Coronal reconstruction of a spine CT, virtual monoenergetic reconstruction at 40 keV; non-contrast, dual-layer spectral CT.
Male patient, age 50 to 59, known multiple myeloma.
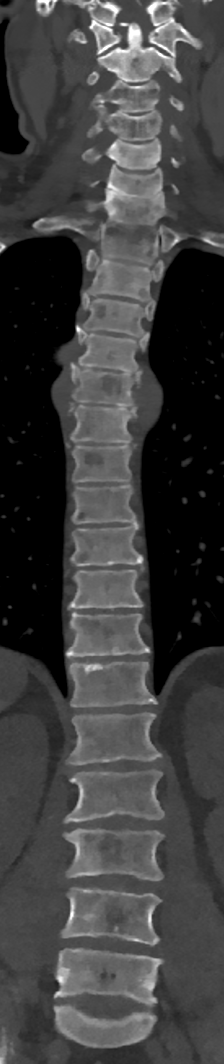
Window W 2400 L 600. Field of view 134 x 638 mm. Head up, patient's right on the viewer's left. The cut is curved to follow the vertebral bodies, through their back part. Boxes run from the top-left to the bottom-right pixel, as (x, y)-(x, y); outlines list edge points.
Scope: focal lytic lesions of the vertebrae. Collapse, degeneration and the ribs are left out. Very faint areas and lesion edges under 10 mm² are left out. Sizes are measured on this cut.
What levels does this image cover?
Vertebrae in view: C1 to L5.
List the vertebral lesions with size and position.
Osteolytic lesion, 1.1 x 0.5 cm, at (114, 89)-(132, 97).
Osteolytic lesion, 0.5 x 0.3 cm, at (150, 89)-(157, 94).
Osteolytic lesion, 0.9 x 0.4 cm, at (130, 122)-(136, 136).
Osteolytic lesion, 0.8 x 0.5 cm, at (106, 227)-(118, 234).
Osteolytic lesion, 1.5 x 0.9 cm, at (130, 229)-(154, 244).
Osteolytic lesion, 0.5 x 0.3 cm, at (98, 273)-(105, 278).
Osteolytic lesion, 0.9 x 0.6 cm, at (96, 305)-(105, 318).
Osteolytic lesion, 1.4 x 1.0 cm, at (100, 375)-(121, 394).
Osteolytic lesion, 1.3 x 0.8 cm, at (85, 452)-(103, 465).
Osteolytic lesion, 0.7 x 0.5 cm, at (78, 552)-(87, 562).
Osteolytic lesion, 1.2 x 0.8 cm, at (79, 618)-(99, 632).
Osteolytic lesion, 1.3 x 1.0 cm, at (106, 910)-(126, 928).